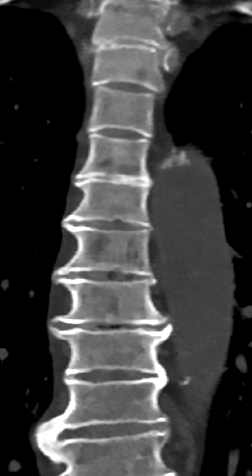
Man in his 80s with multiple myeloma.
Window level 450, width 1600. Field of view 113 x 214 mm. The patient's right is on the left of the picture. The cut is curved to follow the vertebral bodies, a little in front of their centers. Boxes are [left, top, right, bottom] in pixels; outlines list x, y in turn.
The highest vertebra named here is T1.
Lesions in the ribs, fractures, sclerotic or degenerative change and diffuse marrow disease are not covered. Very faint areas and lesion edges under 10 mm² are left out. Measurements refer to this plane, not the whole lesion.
Coronal reconstruction of a spine CT, virtual monoenergetic reconstruction at 40 keV; non-contrast, dual-layer spectral CT.
Levels shown: T1 to T10.
Vertebrae:
T1: [93, 0, 168, 47]
T2: [92, 44, 163, 90]
T3: [88, 87, 153, 136]
T4: [78, 134, 149, 181]
T5: [67, 179, 148, 224]
T6: [56, 226, 150, 274]
T7: [54, 279, 165, 324]
T8: [54, 326, 171, 375]
T9: [39, 377, 165, 435]
T10: [38, 431, 174, 475]
Findings:
5 x 4 mm focal lytic lesion, at [136, 70, 146, 79].
6 x 5 mm focal lytic lesion, at [99, 159, 111, 170].
7 x 5 mm focal lytic lesion, at [91, 239, 102, 254].
6 x 4 mm focal lytic lesion, at [127, 251, 137, 260].
5 x 4 mm focal lytic lesion, at [141, 446, 150, 455].